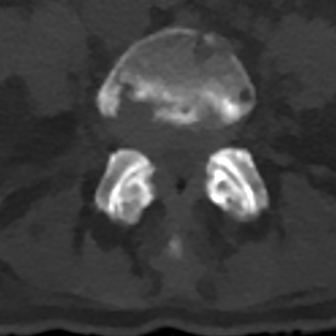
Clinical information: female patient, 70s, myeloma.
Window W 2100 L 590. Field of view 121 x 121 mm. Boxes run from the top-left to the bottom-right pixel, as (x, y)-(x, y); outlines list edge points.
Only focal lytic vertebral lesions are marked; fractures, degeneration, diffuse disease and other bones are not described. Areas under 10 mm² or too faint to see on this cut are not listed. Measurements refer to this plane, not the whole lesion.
Spine CT, axial close-up, virtual monoenergetic reconstruction at 40 keV; unenhanced low-dose dual-energy scan.
Region: lumbar spine.
The vertebra's cross-section is at (97, 26)-(255, 221).
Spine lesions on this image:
15 x 10 mm focal osteolytic lesion, outline (125, 83) (132, 89) (128, 95) (133, 101) (145, 102) (149, 106) (147, 119) (126, 120) (119, 113) (120, 93).
10 x 8 mm focal osteolytic lesion, outline (199, 34) (203, 35) (204, 44) (210, 45) (214, 49) (209, 57) (200, 61) (196, 59) (193, 53) (196, 46) (196, 36).
5 x 4 mm focal osteolytic lesion, at (239, 89)-(249, 101).